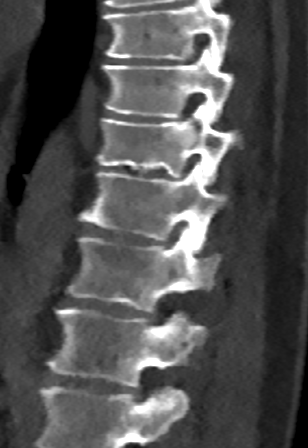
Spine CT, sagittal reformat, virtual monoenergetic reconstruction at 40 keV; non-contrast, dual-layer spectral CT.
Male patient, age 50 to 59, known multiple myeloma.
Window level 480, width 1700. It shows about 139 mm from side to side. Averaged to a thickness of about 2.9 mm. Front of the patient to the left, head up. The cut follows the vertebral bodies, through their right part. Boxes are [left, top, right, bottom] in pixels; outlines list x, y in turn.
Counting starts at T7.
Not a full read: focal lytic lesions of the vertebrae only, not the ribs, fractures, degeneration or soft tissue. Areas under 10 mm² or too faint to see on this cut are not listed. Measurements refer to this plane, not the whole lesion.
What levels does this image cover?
Levels shown: T7 to L2.
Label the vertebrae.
T7: [106, 0, 219, 7]
T8: [104, 0, 228, 66]
T9: [104, 49, 233, 120]
T10: [98, 106, 234, 183]
T11: [80, 165, 226, 251]
T12: [69, 229, 220, 310]
L1: [49, 309, 205, 386]
L2: [36, 388, 187, 447]
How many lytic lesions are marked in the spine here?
Two lytic lesions.
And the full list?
0.7 x 0.5 cm lytic lesion, at [206, 137, 219, 147].
0.4 x 0.3 cm lytic lesion, at [169, 270, 176, 278].